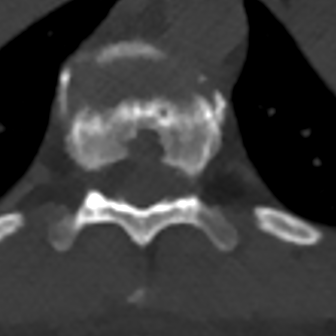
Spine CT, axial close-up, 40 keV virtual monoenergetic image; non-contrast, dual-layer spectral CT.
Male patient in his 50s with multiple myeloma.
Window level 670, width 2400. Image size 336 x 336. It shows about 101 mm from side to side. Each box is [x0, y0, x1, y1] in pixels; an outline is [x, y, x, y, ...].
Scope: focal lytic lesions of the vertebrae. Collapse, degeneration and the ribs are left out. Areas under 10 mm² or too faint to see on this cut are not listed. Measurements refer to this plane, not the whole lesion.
The slice lies in the thoracic spine.
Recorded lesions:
Focal osteolytic lesion, 11 mm, at [129, 129, 163, 157].